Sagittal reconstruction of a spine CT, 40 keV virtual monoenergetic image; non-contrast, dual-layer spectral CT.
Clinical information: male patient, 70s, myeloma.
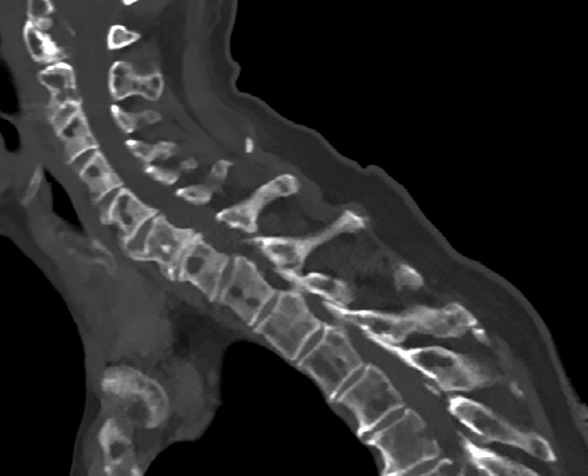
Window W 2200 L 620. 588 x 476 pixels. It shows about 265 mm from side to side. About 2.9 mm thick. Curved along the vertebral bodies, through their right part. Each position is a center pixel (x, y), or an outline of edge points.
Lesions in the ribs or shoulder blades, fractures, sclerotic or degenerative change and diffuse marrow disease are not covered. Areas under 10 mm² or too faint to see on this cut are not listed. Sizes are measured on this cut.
The image shows C1 to T6.
Lesions:
- Lytic lesion, 10 mm, at center (35, 44).
- Lytic lesion, 17 mm, outline (45, 75) (62, 76) (62, 87) (71, 89) (75, 97) (67, 97) (63, 101) (60, 101) (58, 99) (60, 88) (54, 84) (47, 83) (45, 81).
- Lytic lesion, 8 mm, at center (70, 129).
- Lytic lesion, 5 mm, at center (93, 170).
- Lytic lesion, 12 mm, at center (125, 210).
- Lytic lesion, 9 mm, at center (195, 265).
- Lytic lesion, 6 mm, at center (236, 291).
- Lytic lesion, 6 mm, at center (252, 301).
- Lytic lesion, 6 mm, at center (270, 329).
- Lytic lesion, 15 mm, outline (316, 355) (322, 355) (332, 367) (332, 370) (338, 374) (339, 378) (336, 381) (316, 373) (311, 364) (311, 360).
- Lytic lesion, 5 mm, at center (339, 362).
- Lytic lesion, 16 mm, outline (382, 385) (385, 387) (384, 390) (390, 394) (393, 401) (386, 409) (376, 412) (374, 417) (369, 417) (368, 412) (373, 412) (374, 410) (368, 403) (372, 399) (381, 396).
- Lytic lesion, 14 mm, at center (435, 359).
- Lytic lesion, 6 mm, at center (424, 433).
- Lytic lesion, partly visible, at center (449, 470).